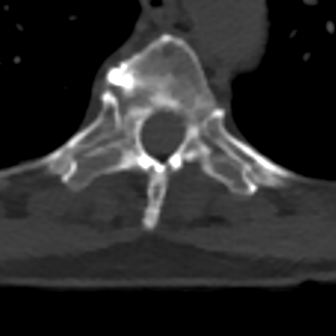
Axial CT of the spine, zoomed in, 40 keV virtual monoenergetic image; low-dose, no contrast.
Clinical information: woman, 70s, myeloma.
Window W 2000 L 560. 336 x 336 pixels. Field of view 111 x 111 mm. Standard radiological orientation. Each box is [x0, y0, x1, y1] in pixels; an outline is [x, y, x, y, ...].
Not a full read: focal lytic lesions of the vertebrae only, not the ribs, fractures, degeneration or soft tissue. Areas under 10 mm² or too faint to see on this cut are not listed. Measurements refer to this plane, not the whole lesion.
The slice lies in the thoracic spine.
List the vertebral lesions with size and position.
No lytic lesion is recorded on this cut.